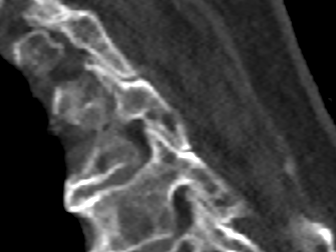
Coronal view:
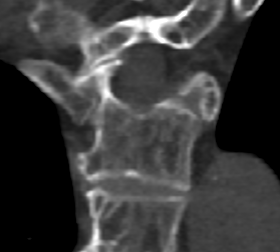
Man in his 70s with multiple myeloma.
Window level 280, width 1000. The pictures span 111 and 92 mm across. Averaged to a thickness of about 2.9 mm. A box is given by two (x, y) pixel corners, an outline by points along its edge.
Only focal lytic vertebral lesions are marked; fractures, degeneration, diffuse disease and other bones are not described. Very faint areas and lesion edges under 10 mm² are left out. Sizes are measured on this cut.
Two enlarged CT reformats of a vertebra, sagittal then coronal, conventional image; low-dose, no contrast.
The pictures show the thoracic spine.
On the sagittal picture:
- Focal osteolytic lesion, 6 by 4 mm, at (97, 154)-(108, 171).
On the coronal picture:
- Focal osteolytic lesion, 7 by 4 mm, at (87, 154)-(100, 173).
- Focal osteolytic lesion, 16 by 12 mm, outline (177, 127) (180, 128) (180, 135) (176, 141) (177, 155) (174, 159) (174, 169) (169, 169) (164, 164) (164, 150) (161, 146) (154, 150) (151, 161) (147, 162) (140, 148) (155, 140) (171, 141) (173, 131); attenuation near -10 HU.
- Focal osteolytic lesion, 12 by 7 mm, seen as 2 separate areas, of which the first was measured, (101, 207)-(124, 239) and (143, 224)-(160, 251); attenuation near 0 HU.
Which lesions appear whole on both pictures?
Sagittal (97, 154)-(108, 171) matches coronal (87, 154)-(100, 173); AP 4 mm, transverse 4 mm, craniocaudal 6 mm.